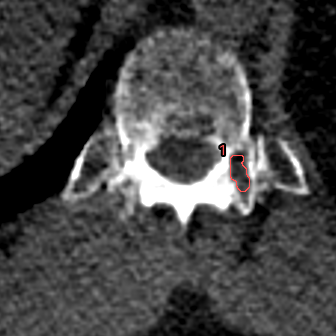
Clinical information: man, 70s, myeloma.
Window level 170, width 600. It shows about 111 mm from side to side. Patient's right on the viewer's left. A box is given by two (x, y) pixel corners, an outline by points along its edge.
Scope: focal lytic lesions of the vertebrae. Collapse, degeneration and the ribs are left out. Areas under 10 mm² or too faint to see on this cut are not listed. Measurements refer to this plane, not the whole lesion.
Axial CT slice, enlarged on the vertebra, conventional reconstruction; unenhanced low-dose dual-energy scan.
The slice lies in the thoracic spine.
Level: T12.
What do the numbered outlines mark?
1. 12 x 5 mm focal lytic lesion, at (231, 156)-(248, 190).